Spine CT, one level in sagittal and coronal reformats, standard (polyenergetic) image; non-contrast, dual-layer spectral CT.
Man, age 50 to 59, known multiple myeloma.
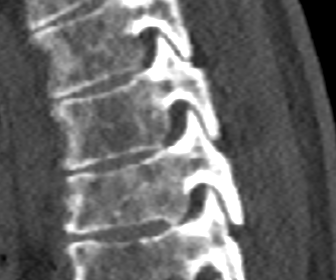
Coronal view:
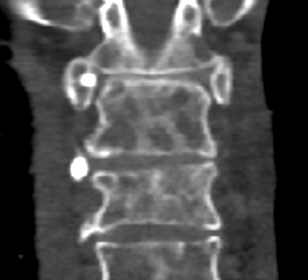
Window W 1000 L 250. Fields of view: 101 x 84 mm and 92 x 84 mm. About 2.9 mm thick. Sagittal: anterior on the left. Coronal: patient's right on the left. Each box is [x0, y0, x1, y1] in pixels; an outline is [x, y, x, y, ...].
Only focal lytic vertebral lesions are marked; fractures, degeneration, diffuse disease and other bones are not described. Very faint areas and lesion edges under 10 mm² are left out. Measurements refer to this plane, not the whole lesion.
Region: thoracic spine.
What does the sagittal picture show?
| Finding | Size | Location |
|---|---|---|
| osteolytic lesion | 19 x 14 mm, attenuation near 110 HU | outline [88, 20, 103, 21, 103, 31, 95, 42, 85, 45, 85, 52, 107, 55, 105, 60, 111, 60, 112, 63, 108, 69, 94, 61, 91, 64, 90, 75, 83, 75, 85, 67, 82, 57, 74, 55, 69, 45, 57, 34, 62, 28, 74, 28] |
| osteolytic lesion | 18 x 14 mm, attenuation near 80 HU | seen as 2 separate areas, of which the first was measured, [91, 95, 141, 151] and outline [142, 110, 149, 110, 151, 120, 161, 123, 165, 128, 163, 133, 157, 133, 152, 137, 152, 142, 149, 142, 146, 136, 146, 125, 140, 115] |
| osteolytic lesion | 6 x 3 mm | [139, 164, 152, 180] |
| osteolytic lesion | 4 x 3 mm | [156, 194, 167, 205] |
| osteolytic lesion | partly visible, attenuation near 70 HU | [86, 242, 147, 279] |
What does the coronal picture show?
| Label | Size on this cut | Position |
|---|---|---|
| osteolytic lesion | 4 x 4 mm | [100, 54, 112, 67] |
| osteolytic lesion | 5 x 3 mm | [195, 44, 206, 59] |
| osteolytic lesion | 17 x 10 mm, attenuation near 80 HU | [100, 96, 140, 149] |
| osteolytic lesion | 4 x 3 mm | [111, 84, 124, 93] |
| osteolytic lesion | 18 x 10 mm, attenuation near 80 HU | seen as 2 separate areas, of which the first was measured, [164, 90, 203, 147] and [150, 126, 171, 149] |
| osteolytic lesion | 7 x 4 mm | [103, 206, 124, 223] |
| osteolytic lesion | 8 x 3 mm | [119, 176, 144, 187] |
| osteolytic lesion | partly visible, attenuation near 70 HU | seen as 2 separate areas, [103, 248, 152, 279] and [166, 246, 209, 279] |
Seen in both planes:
The lesion at [57, 20, 112, 75] (sagittal) is the one at [195, 44, 206, 59] (coronal): 17 mm front to back, 3 mm side to side, 17 mm tall.